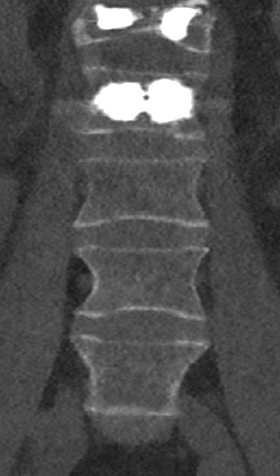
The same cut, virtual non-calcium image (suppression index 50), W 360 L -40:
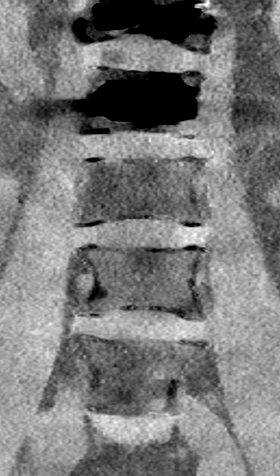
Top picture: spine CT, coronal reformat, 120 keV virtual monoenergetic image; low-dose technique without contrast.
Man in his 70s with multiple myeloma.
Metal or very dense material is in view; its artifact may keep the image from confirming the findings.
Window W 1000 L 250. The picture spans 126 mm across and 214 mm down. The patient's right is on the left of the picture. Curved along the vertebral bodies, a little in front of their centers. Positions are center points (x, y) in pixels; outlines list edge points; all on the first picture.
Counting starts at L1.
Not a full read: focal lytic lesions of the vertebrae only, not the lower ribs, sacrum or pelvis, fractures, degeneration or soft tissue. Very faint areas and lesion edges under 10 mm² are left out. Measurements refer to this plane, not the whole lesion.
Levels shown: L1 to L5.
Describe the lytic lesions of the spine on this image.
No lytic lesion is recorded on this cut.